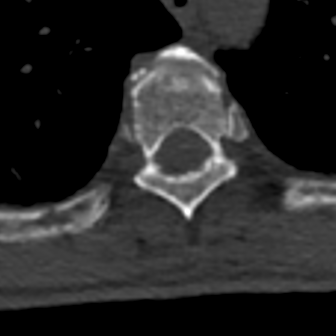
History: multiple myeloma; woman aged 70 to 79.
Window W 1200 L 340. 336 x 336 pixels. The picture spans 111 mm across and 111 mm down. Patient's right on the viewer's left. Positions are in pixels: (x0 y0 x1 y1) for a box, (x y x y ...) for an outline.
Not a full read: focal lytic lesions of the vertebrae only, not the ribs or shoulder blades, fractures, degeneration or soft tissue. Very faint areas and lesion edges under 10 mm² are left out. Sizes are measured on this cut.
Axial CT slice, enlarged on the vertebra, conventional reconstruction; non-contrast, dual-layer spectral CT.
Region: thoracic spine.
The vertebra's cross-section is at (131 68 237 217).
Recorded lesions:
No lytic lesion was outlined on this cut.